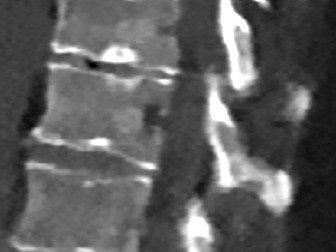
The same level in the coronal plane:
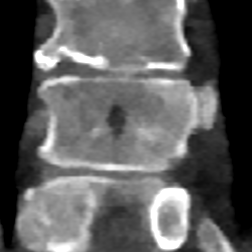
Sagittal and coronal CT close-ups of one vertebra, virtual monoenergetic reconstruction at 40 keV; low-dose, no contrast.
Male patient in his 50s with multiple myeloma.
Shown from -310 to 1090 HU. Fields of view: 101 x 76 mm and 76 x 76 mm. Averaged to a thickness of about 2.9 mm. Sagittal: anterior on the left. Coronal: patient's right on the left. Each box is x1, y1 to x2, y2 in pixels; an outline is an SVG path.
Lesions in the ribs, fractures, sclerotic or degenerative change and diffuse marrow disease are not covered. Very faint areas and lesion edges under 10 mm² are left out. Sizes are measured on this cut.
The pictures show the thoracic spine.
Centered on T11. Also in view: T10 and T12.
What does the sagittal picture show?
| Label | Size on this cut | Position |
|---|---|---|
| focal lytic lesion | 9 x 6 mm | x1=142 y1=103 x2=161 y2=132 |
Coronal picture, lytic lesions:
| Finding | Size | Location |
|---|---|---|
| focal lytic lesion | 9 x 6 mm | x1=106 y1=105 x2=124 y2=135 |
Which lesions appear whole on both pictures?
The lesion at x1=142 y1=103 x2=161 y2=132 (sagittal) is the one at x1=106 y1=105 x2=124 y2=135 (coronal): 6 mm front to back, 6 mm side to side, 9 mm tall.